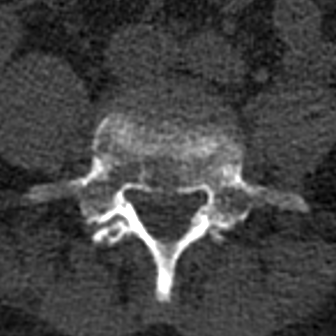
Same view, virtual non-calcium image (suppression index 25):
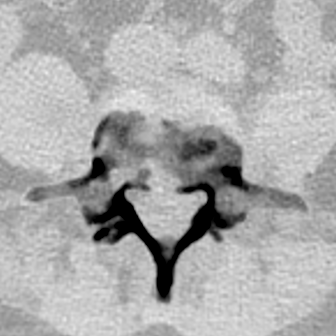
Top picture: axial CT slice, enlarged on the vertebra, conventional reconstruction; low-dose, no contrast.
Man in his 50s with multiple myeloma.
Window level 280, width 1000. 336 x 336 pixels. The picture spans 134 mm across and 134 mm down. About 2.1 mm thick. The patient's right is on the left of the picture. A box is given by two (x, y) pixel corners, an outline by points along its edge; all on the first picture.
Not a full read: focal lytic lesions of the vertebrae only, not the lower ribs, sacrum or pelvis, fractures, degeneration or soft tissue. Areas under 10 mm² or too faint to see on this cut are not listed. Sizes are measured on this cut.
Lumbar spine.
Levels in the slice: L4 and L5.
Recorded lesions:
Osteolytic lesion, 16 by 10 mm, seen as 2 separate areas, of which the first was measured, (110, 162)-(139, 192) and outline (149, 157) (158, 161) (158, 170) (164, 178) (168, 178) (171, 182) (173, 176) (176, 176) (180, 184) (178, 186) (171, 185) (168, 191) (160, 185) (150, 186) (146, 181) (154, 174) (154, 166) (146, 168) (143, 163); mean about 60 HU.